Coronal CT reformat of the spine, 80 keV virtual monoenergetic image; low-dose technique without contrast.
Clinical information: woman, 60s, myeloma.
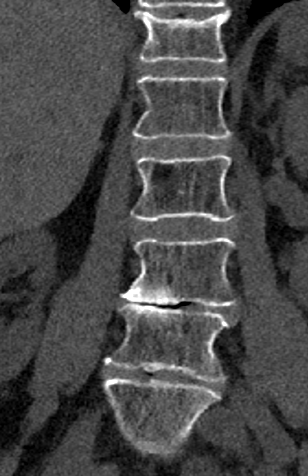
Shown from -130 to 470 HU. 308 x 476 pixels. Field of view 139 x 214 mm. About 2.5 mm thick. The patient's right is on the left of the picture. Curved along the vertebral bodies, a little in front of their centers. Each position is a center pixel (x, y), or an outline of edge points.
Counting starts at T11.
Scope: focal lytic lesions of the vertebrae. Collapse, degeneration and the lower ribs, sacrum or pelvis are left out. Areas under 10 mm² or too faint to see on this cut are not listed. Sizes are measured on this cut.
Levels shown: T11 to L5.
Spine lesions on this image:
6 by 4 mm focal osteolytic lesion, at center (212, 112). Focal osteolytic lesion, 18 by 12 mm, at center (166, 183).
Total: two focal osteolytic lesions. The largest measures 18 by 12 mm.